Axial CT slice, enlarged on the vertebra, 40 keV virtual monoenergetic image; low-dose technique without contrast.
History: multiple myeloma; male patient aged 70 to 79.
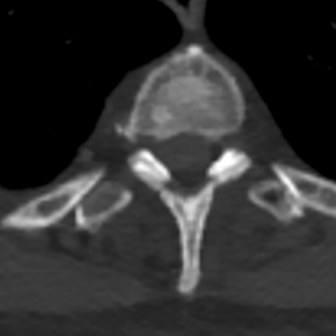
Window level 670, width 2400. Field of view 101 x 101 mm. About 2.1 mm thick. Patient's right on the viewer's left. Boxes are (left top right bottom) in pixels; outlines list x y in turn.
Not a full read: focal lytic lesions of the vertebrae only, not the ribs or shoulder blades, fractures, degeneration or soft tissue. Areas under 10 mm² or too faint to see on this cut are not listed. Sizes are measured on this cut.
The slice lies in the thoracic spine.
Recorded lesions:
No focal lytic lesion is marked on this image.